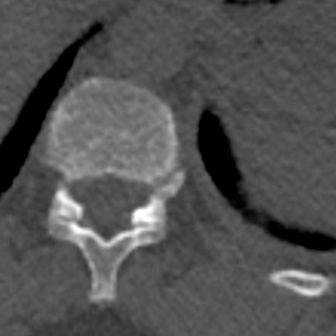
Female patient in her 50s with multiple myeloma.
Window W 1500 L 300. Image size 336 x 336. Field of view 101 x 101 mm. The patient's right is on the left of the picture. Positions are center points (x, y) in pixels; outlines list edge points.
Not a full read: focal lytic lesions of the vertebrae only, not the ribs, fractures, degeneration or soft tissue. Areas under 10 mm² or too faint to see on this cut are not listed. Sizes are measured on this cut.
Axial CT of the spine, zoomed in, conventional image; low-dose technique without contrast.
Thoracic spine.
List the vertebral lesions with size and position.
No lytic lesion is recorded on this cut.